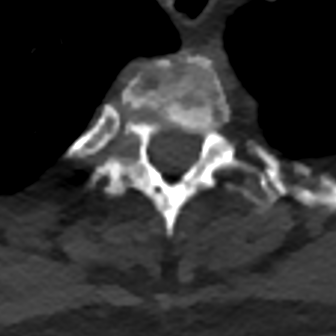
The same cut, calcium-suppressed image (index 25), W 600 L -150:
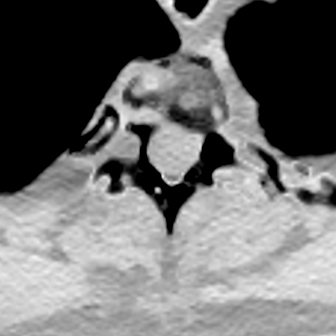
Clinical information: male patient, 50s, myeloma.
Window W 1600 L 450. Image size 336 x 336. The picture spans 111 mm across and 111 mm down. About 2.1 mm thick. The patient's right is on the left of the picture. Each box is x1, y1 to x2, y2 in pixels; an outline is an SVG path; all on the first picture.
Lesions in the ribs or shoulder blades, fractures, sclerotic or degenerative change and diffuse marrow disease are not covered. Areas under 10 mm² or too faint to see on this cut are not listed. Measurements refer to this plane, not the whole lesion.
First image: axial CT of the spine, zoomed in, 40 keV virtual monoenergetic image; unenhanced low-dose dual-energy scan.
Thoracic spine.
Spine lesions on this image:
Focal lytic lesion, 19 x 9 mm, seen as 3 separate areas, of which the first was measured, outline M201 45H217L227 51L228 67L237 79V84L233 88L228 91L223 90L212 59L191 52L192 48Z, outline M179 52L180 56L176 59H156L152 65H148L143 71H138L125 83L120 79V69L136 57H165Z and x1=143 y1=78 x2=157 y2=89.
Focal lytic lesion, 9 x 8 mm, at x1=114 y1=134 x2=139 y2=157.